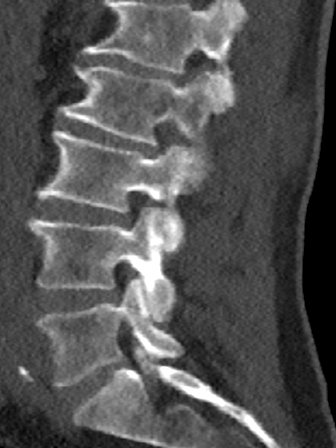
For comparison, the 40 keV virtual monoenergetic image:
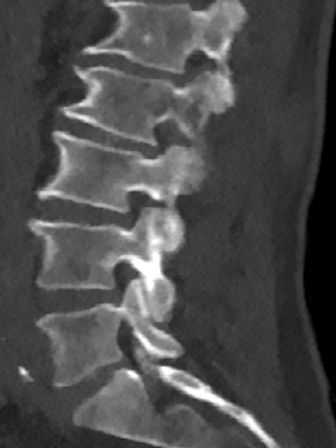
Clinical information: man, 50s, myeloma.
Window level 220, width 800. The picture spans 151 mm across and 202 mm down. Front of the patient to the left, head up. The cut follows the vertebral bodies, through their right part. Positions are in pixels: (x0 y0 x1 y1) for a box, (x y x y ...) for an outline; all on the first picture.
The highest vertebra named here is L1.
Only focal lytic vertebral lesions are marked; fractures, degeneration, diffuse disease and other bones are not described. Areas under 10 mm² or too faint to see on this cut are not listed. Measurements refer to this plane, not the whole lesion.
First image: spine CT, sagittal reformat, monoenergetic 80 keV image; low-dose technique without contrast.
Levels shown: L1 to L5.
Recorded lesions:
No lytic lesion is recorded on this cut.